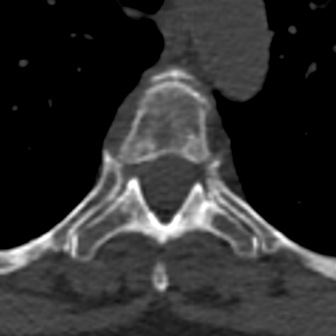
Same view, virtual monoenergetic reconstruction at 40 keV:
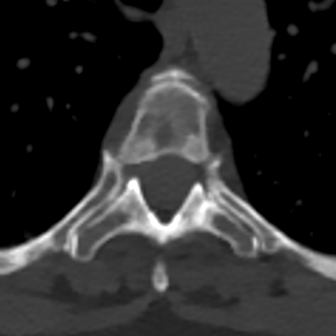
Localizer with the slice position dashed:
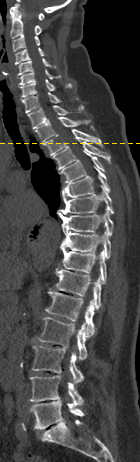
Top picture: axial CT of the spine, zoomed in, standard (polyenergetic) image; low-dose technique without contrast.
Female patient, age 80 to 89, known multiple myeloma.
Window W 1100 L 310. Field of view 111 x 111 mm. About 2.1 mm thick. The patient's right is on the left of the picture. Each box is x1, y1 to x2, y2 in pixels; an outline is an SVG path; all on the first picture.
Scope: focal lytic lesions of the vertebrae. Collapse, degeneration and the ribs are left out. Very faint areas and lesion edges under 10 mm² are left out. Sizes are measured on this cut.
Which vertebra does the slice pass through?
The slice cuts parts of T4 and T5.
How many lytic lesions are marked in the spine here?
One osteolytic lesion.
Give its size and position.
9 mm osteolytic lesion, in 2 parts (size of the first), outline M165 121L170 122L173 136L169 143L159 146L154 135L157 128Z and x1=140 y1=116 x2=153 y2=131.